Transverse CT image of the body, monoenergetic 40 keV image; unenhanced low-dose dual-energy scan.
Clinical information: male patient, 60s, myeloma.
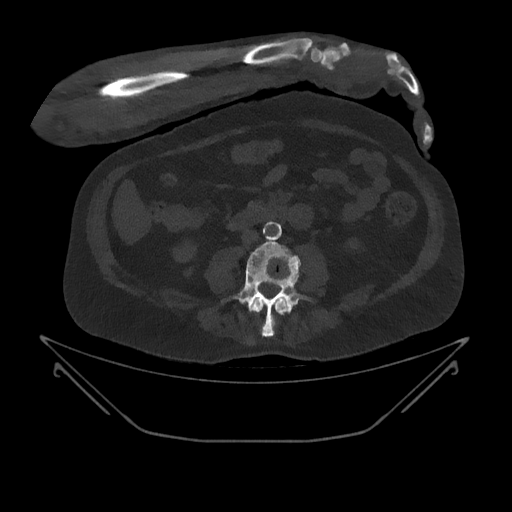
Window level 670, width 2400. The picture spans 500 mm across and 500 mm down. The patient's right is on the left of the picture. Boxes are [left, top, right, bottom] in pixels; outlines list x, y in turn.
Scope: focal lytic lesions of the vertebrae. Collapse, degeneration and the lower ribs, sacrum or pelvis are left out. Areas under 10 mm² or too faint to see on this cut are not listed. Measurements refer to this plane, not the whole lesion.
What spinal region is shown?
Region: lumbar spine.
The slice cuts parts of L3 and L4.
The vertebra's cross-section is at [222, 242, 316, 336].
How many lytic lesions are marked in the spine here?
Three osteolytic lesions.
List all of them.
- 6 x 4 mm osteolytic lesion, at [248, 276, 252, 281].
- 19 x 11 mm osteolytic lesion, at [252, 250, 263, 267].
- 8 x 6 mm osteolytic lesion, at [284, 287, 291, 294].